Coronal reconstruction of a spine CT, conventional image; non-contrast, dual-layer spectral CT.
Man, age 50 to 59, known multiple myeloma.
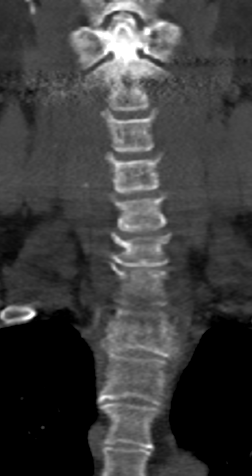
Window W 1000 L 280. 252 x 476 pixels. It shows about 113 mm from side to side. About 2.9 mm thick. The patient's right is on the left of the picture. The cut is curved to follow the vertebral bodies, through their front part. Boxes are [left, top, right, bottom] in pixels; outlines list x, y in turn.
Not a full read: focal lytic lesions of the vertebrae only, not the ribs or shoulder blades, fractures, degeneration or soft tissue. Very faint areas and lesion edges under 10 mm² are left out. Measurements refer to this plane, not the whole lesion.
Levels shown: C1 to T4.
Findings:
Focal lytic lesion, 0.6 x 0.4 cm, at [122, 78, 132, 89]. 0.7 x 0.3 cm focal lytic lesion, at [126, 169, 132, 184]. Focal lytic lesion, 0.6 x 0.3 cm, at [137, 175, 149, 182].
Summary: three focal lytic lesions.